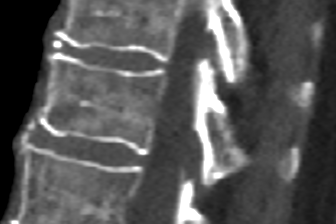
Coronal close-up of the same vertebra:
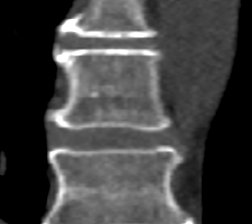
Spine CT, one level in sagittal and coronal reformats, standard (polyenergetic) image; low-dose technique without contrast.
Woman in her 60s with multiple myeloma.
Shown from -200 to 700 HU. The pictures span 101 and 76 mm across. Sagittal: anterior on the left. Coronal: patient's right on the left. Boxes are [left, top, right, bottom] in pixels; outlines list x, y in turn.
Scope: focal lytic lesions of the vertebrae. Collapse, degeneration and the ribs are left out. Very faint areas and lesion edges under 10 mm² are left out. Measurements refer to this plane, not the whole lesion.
The pictures show the thoracic spine.
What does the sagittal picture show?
Osteolytic lesion, 0.6 x 0.3 cm, at [74, 17, 92, 28]. 1.0 x 0.5 cm osteolytic lesion, at [49, 105, 79, 124]. Osteolytic lesion, 0.6 x 0.4 cm, at [104, 73, 118, 92]. Osteolytic lesion, 0.6 x 0.3 cm, at [28, 179, 37, 197].
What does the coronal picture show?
Osteolytic lesion, 1.4 x 0.6 cm, outline [102, 96, 117, 97, 121, 102, 111, 102, 106, 108, 96, 105, 87, 118, 76, 114, 79, 102, 83, 98]; attenuation near 90 HU. Osteolytic lesion, partly visible, at [59, 206, 68, 223].
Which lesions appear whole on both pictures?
The lesion at [49, 105, 79, 124] (sagittal) is the one at [76, 96, 121, 118] (coronal): 9 mm front to back, 14 mm side to side, 7 mm tall.